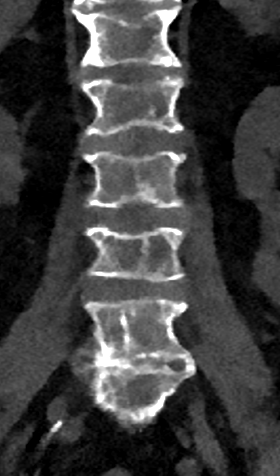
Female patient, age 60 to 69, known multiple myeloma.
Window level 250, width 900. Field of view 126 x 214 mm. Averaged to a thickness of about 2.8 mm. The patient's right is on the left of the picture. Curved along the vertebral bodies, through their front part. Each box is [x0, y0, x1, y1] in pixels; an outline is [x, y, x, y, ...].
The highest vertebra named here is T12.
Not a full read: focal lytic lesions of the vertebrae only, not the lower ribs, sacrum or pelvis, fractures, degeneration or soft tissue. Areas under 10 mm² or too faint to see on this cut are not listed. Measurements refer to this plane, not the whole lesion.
Coronal CT reformat of the spine, virtual monoenergetic reconstruction at 40 keV; low-dose technique without contrast.
The image shows T12 to L5.
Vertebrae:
T12: [75, 11, 179, 66]
L1: [83, 79, 182, 134]
L2: [85, 152, 184, 206]
L3: [87, 229, 183, 280]
L4: [85, 300, 193, 371]
L5: [89, 363, 179, 425]
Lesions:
16 by 9 mm focal osteolytic lesion, seen as 2 separate areas, of which the first was measured, [150, 236, 170, 268] and [119, 240, 141, 266]. Focal osteolytic lesion, 9 by 8 mm, at [105, 325, 122, 345]. Focal osteolytic lesion, 19 by 11 mm, at [131, 305, 158, 344].
In all, three focal osteolytic lesions on this image. Largest: 19 by 11 mm.